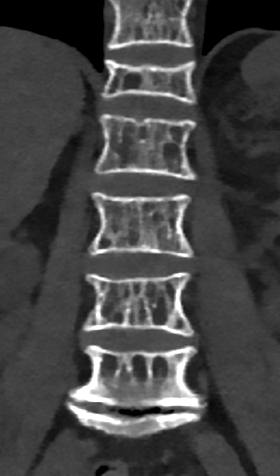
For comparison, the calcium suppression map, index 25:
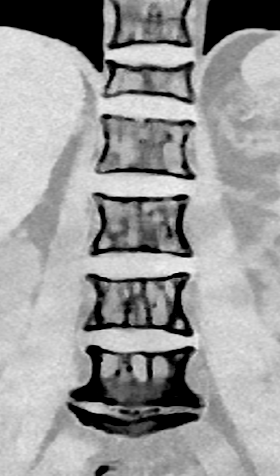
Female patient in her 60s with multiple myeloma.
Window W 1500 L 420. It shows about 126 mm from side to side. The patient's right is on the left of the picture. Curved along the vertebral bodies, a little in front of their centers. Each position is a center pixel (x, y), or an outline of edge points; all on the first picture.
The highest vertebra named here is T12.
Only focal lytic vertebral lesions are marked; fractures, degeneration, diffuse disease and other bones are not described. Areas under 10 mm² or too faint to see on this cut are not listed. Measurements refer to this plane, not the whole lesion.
Top picture: coronal reconstruction of a spine CT, monoenergetic 40 keV image; unenhanced low-dose dual-energy scan.
Levels shown: T12 to L5.
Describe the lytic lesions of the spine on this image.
7 by 5 mm focal osteolytic lesion, in 3 parts (size of the first), center (172, 31), center (138, 32) and center (145, 9).
10 by 7 mm focal osteolytic lesion, in 2 parts (size of the first), center (131, 80) and center (115, 80).
20 by 12 mm focal osteolytic lesion, in 4 parts (size of the first), center (122, 144), center (173, 147), center (161, 132) and center (144, 132).
14 by 8 mm focal osteolytic lesion, in 8 parts (size of the first), center (128, 231), center (167, 238), center (171, 216), center (116, 224), center (113, 209), center (156, 217), center (105, 241) and center (149, 206).
19 by 8 mm focal osteolytic lesion, in 7 parts (size of the first), center (156, 304), center (112, 302), center (169, 290), center (142, 311), center (136, 288), center (178, 323) and center (125, 291).
11 by 8 mm focal osteolytic lesion, in 4 parts (size of the first), center (108, 365), center (140, 368), center (161, 367) and center (124, 374).